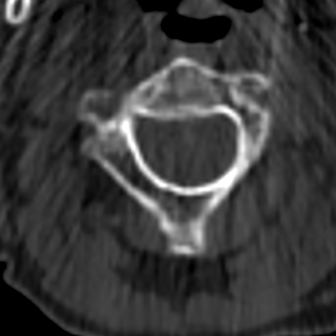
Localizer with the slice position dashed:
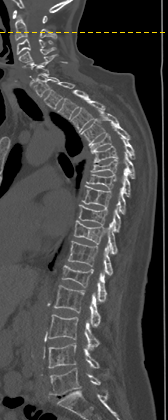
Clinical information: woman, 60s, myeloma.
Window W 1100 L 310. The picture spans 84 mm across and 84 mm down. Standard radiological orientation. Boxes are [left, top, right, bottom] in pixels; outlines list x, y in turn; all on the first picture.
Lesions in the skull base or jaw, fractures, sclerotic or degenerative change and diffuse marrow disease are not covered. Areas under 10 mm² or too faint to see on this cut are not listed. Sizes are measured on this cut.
Top picture: spine CT, axial close-up, conventional image; unenhanced low-dose dual-energy scan.
Level: C2.
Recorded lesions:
4 x 3 mm osteolytic lesion, at [163, 91, 180, 104].
Summary: one osteolytic lesion.